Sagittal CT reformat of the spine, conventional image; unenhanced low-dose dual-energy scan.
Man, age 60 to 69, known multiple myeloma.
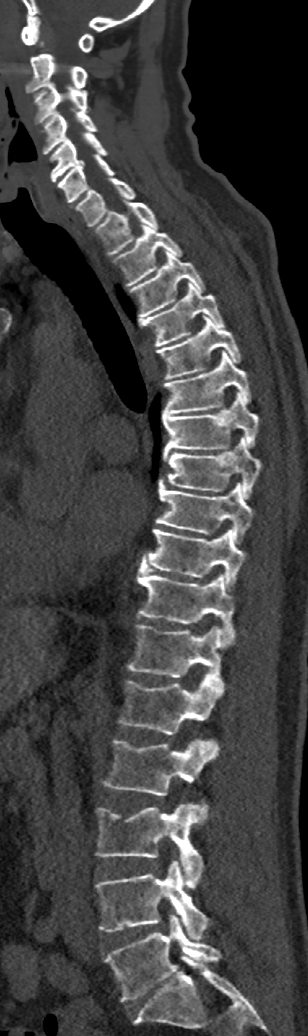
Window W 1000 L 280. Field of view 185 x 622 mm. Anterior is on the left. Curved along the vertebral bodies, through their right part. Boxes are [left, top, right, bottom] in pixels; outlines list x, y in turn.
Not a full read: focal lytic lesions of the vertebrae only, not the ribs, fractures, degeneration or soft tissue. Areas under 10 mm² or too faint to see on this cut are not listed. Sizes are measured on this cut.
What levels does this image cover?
The image shows C1 to L5.
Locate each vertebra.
C1: [21, 17, 93, 52]; C2: [26, 53, 86, 91]; C3: [35, 85, 87, 121]; C4: [43, 112, 96, 153]; C5: [50, 133, 106, 181]; C6: [58, 154, 114, 201]; C7: [76, 178, 135, 226]; T1: [96, 203, 158, 255]; T2: [115, 226, 182, 285]; T3: [130, 253, 204, 317]; T4: [141, 283, 223, 345]; T5: [156, 316, 241, 378]; T6: [164, 352, 251, 413]; T7: [162, 393, 258, 454]; T8: [167, 438, 260, 497]; T9: [156, 482, 253, 539]; T10: [139, 529, 245, 589]; T11: [138, 576, 234, 645]; T12: [128, 624, 223, 693]; L1: [118, 674, 219, 750]; L2: [103, 739, 216, 795]; L3: [95, 803, 203, 888]; L4: [95, 861, 208, 940]; L5: [105, 915, 220, 1001]
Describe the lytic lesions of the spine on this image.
6 by 4 mm lytic lesion, at [43, 89, 50, 97].
6 by 4 mm lytic lesion, at [107, 240, 114, 249].
9 by 7 mm lytic lesion, at [118, 259, 132, 271].
4 by 3 mm lytic lesion, at [163, 275, 167, 281].
5 by 4 mm lytic lesion, at [165, 332, 171, 339].
9 by 6 mm lytic lesion, at [185, 319, 197, 331].
9 by 6 mm lytic lesion, in 2 parts (size of the first), [183, 356, 194, 370] and [200, 357, 208, 366].
10 by 5 mm lytic lesion, at [196, 377, 207, 390].
10 by 6 mm lytic lesion, at [183, 461, 198, 470].
7 by 5 mm lytic lesion, at [208, 519, 216, 528].
21 by 11 mm lytic lesion, at [168, 539, 198, 557].
13 by 10 mm lytic lesion, at [132, 700, 149, 716].
12 by 9 mm lytic lesion, at [162, 694, 179, 711].
19 by 11 mm lytic lesion, at [143, 756, 172, 774].
11 by 9 mm lytic lesion, in 2 parts (size of the first), [116, 838, 132, 852] and [146, 843, 154, 850].